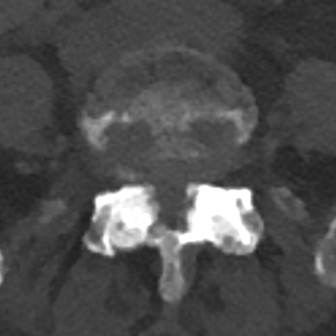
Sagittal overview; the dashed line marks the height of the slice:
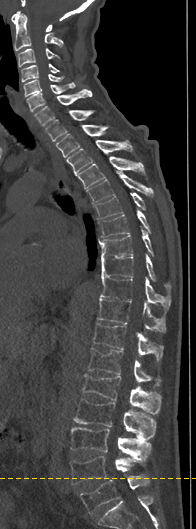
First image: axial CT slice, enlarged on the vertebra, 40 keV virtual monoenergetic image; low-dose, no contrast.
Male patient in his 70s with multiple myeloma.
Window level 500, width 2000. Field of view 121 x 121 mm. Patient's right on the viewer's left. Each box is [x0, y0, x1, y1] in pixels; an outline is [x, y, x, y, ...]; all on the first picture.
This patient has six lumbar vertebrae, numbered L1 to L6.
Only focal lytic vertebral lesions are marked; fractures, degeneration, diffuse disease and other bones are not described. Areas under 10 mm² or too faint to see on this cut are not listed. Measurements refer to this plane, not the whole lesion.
Levels in the slice: L5 and L6.
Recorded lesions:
12 by 9 mm lytic lesion, outline [148, 62, 154, 64, 156, 68, 154, 75, 157, 78, 147, 87, 140, 86, 134, 81, 124, 80, 129, 68, 134, 73, 140, 74, 145, 80, 152, 79, 154, 76, 147, 71, 144, 65].
Summary: one lytic lesion.